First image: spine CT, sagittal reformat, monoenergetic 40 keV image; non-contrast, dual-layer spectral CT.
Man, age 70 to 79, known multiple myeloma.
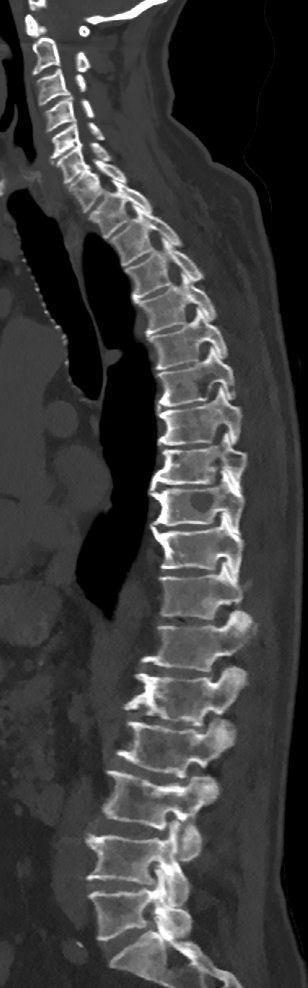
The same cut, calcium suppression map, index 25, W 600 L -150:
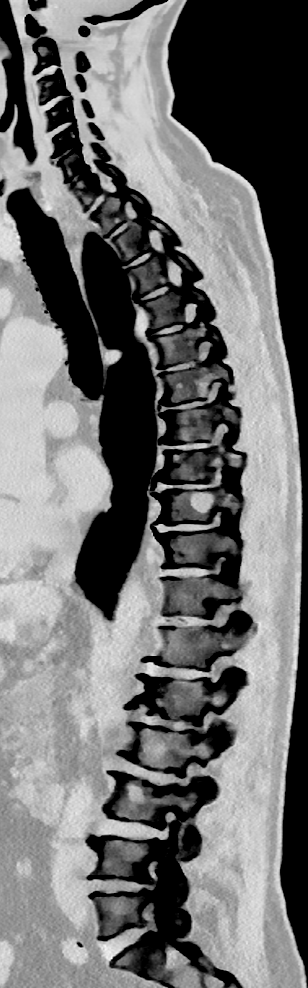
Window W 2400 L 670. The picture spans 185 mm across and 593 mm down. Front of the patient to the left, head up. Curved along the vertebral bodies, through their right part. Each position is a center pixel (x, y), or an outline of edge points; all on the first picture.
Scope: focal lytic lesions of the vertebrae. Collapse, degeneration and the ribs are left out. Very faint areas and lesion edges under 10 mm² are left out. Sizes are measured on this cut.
Levels shown: C1 to L5.
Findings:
1.6 x 1.0 cm lytic lesion, at center (205, 384). 1.4 x 1.3 cm lytic lesion, outline (206, 491) (211, 494) (213, 502) (206, 511) (201, 512) (191, 505) (191, 494). 0.8 x 0.5 cm lytic lesion, at center (179, 704). 0.7 x 0.6 cm lytic lesion, at center (159, 748). 1.3 x 0.9 cm lytic lesion, in 2 parts (size of the first), center (138, 794) and center (160, 800). Lytic lesion, 0.4 x 0.3 cm, at center (184, 805).
Summary: six lytic lesions.